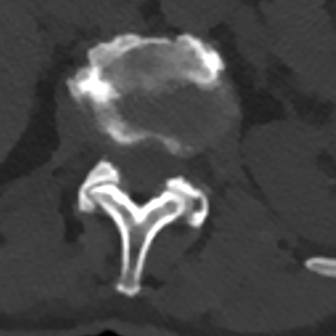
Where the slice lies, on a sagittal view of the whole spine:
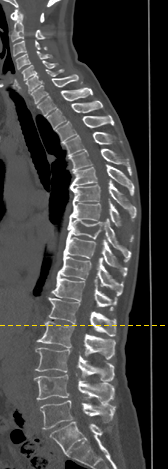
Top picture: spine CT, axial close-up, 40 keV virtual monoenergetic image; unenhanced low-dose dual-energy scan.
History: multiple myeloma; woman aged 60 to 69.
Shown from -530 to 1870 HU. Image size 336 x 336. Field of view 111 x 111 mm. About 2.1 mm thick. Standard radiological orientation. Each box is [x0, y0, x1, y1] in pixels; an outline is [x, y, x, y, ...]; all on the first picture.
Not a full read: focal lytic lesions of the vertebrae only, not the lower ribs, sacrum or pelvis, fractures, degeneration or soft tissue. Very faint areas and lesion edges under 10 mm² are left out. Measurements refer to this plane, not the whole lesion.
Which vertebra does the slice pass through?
Levels in the slice: L1 and L2.
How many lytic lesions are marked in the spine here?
No lytic lesion is recorded on this cut.